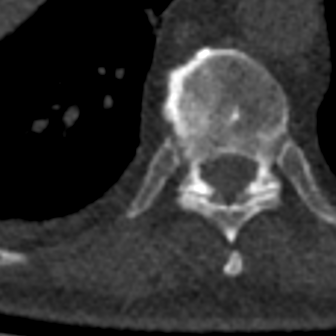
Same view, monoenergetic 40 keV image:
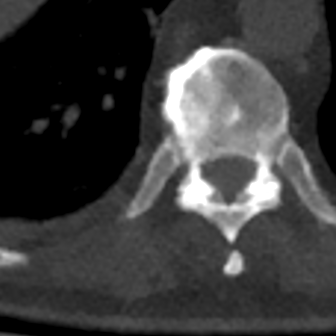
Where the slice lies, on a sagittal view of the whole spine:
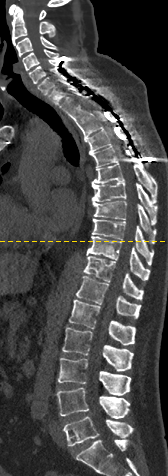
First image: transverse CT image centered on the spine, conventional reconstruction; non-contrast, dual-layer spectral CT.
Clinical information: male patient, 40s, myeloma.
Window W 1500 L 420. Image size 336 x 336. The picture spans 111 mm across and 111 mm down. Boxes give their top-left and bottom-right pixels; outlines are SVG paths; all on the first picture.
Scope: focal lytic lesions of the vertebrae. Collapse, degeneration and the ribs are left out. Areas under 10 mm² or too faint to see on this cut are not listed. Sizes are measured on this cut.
The slice cuts parts of T8, T9 and T10.
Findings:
No lytic lesion is recorded on this cut.